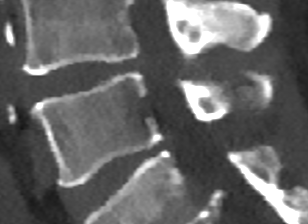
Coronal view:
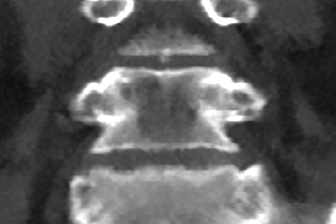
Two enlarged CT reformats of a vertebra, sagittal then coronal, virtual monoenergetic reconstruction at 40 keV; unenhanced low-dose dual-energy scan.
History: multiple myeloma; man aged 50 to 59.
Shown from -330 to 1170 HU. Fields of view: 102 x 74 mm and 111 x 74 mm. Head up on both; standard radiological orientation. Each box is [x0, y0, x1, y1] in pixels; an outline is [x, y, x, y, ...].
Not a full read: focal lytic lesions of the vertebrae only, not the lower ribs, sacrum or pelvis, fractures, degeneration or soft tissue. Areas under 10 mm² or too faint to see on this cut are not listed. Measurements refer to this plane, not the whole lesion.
Lumbar spine.
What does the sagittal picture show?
| Finding | Size | Location |
|---|---|---|
| focal lytic lesion | 1.9 x 0.8 cm | [122, 90, 149, 143] |
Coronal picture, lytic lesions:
| Label | Size on this cut | Position |
|---|---|---|
| focal lytic lesion | 2.4 x 1.9 cm | outline [148, 83, 157, 83, 162, 88, 179, 87, 178, 98, 196, 111, 196, 117, 191, 122, 193, 130, 187, 133, 192, 140, 152, 142, 150, 139, 155, 134, 141, 131, 137, 118, 144, 112, 142, 106, 147, 101, 147, 89, 144, 86] |
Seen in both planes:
Sagittal [122, 90, 149, 143] matches coronal [137, 83, 196, 142]; AP 9 mm, transverse 20 mm, craniocaudal 20 mm.